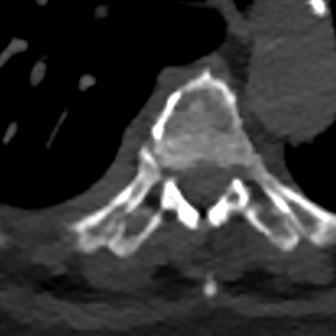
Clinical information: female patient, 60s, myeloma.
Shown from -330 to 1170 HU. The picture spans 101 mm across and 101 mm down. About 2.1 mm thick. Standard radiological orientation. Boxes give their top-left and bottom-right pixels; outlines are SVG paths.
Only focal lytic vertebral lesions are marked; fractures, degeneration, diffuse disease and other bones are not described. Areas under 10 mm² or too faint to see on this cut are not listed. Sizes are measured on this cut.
Spine CT, axial close-up, virtual monoenergetic reconstruction at 40 keV; low-dose technique without contrast.
Region: thoracic spine.
The slice cuts parts of T4 and T5.
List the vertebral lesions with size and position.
18 x 10 mm lytic lesion, outline M201 89L208 93L211 105L231 116L227 130L216 128L219 123L216 113L207 110L206 103L199 99L192 101L183 111L174 109L184 93L198 92Z.
In all, one lytic lesion on this image.